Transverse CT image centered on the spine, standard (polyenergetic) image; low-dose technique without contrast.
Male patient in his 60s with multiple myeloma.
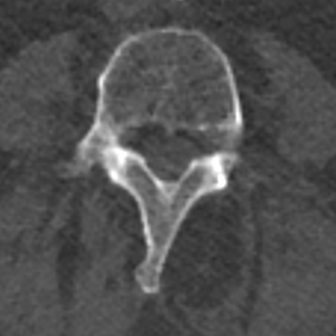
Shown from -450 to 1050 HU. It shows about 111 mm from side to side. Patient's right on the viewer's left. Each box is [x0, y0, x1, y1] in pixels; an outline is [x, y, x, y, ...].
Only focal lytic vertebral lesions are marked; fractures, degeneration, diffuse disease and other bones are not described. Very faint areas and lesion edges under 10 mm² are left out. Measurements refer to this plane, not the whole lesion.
Lumbar spine.
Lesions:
No lytic lesion is recorded on this cut.